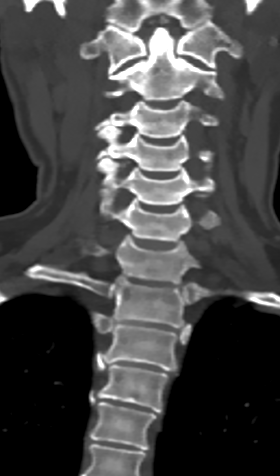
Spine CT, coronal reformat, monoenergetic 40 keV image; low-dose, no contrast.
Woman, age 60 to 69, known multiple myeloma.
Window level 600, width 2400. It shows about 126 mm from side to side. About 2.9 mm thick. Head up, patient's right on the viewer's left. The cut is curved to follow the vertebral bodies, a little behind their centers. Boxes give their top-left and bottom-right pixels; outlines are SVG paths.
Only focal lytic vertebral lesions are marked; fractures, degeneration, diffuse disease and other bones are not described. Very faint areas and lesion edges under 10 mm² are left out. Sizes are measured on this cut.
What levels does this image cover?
Vertebrae in view: C1 to T5.
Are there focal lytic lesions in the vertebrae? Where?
No lytic lesion is recorded on this cut.